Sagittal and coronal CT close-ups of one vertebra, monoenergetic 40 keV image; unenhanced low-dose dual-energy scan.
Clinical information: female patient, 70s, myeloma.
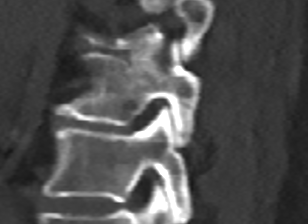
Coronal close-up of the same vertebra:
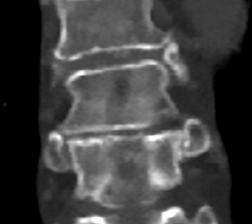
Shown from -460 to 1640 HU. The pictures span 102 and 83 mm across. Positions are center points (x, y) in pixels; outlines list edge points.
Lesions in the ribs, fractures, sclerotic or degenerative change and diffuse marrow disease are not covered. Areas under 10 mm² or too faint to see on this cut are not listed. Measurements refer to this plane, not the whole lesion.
Thoracic spine.
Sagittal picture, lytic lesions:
[{"label": "focal lytic lesion", "size": "0.5 x 0.3 cm", "location": "center (129, 106)"}]
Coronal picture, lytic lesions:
[{"label": "focal lytic lesion", "size": "0.7 x 0.4 cm", "location": "center (120, 87)"},
{"label": "focal lytic lesion", "size": "0.6 x 0.5 cm", "location": "center (127, 170)"}]